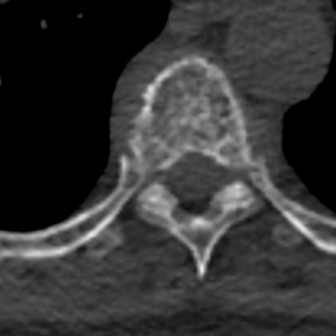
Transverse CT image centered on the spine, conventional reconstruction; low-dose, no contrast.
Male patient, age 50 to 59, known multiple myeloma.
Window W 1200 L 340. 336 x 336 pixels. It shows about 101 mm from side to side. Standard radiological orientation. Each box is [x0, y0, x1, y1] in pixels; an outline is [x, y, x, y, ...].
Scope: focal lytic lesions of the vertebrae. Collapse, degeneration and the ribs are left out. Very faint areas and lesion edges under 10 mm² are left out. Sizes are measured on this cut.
Thoracic spine.
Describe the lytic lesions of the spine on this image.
Osteolytic lesion, 12 mm, outline [168, 78, 175, 78, 173, 84, 182, 95, 171, 97, 163, 114, 159, 115, 152, 108, 152, 104, 158, 98, 159, 87].